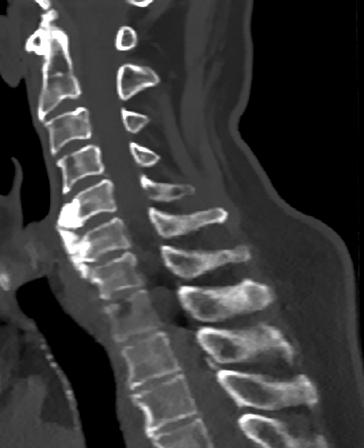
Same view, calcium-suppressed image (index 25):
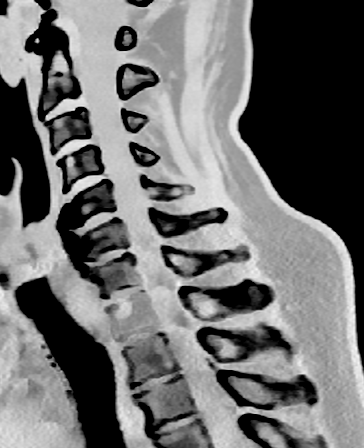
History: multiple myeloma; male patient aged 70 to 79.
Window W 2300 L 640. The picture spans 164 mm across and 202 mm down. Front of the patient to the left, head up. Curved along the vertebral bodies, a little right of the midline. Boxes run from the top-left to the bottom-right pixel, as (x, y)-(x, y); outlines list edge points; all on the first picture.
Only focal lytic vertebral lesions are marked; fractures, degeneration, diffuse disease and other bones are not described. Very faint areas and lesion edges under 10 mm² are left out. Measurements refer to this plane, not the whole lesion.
First image: sagittal reconstruction of a spine CT, 40 keV virtual monoenergetic image; unenhanced low-dose dual-energy scan.
The image shows C1 to T4.
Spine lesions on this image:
11 by 8 mm osteolytic lesion, in 2 parts (size of the first), (50, 51)-(68, 75) and (48, 77)-(57, 83). 8 by 4 mm osteolytic lesion, at (67, 157)-(75, 174). 11 by 5 mm osteolytic lesion, at (122, 264)-(135, 284). 8 by 6 mm osteolytic lesion, at (119, 301)-(131, 316). 8 by 6 mm osteolytic lesion, at (152, 403)-(164, 417). Osteolytic lesion, partly shown, at (193, 430)-(205, 447).
Total: six osteolytic lesions.